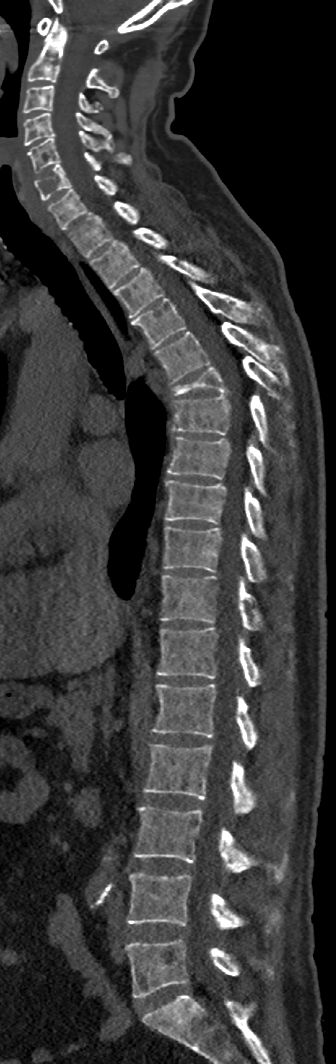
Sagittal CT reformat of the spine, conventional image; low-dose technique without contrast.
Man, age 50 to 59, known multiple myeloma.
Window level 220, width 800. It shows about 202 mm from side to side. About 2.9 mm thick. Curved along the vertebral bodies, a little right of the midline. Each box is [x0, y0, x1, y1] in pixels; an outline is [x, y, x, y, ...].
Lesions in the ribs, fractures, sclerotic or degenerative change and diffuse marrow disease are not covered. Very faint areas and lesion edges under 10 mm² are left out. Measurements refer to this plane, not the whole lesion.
Levels shown: C1 to L5.
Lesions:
6 x 3 mm osteolytic lesion, at [34, 70, 42, 75].
9 x 6 mm osteolytic lesion, at [46, 52, 58, 64].
7 x 4 mm osteolytic lesion, at [29, 98, 36, 107].
5 x 3 mm osteolytic lesion, at [29, 132, 34, 138].
6 x 4 mm osteolytic lesion, at [42, 152, 49, 161].
14 x 11 mm osteolytic lesion, at [38, 173, 58, 193].
9 x 6 mm osteolytic lesion, at [121, 289, 131, 301].
6 x 5 mm osteolytic lesion, at [154, 309, 161, 316].
5 x 4 mm osteolytic lesion, at [162, 303, 169, 309].
7 x 5 mm osteolytic lesion, at [206, 377, 215, 385].
4 x 3 mm osteolytic lesion, at [182, 418, 187, 424].
4 x 3 mm osteolytic lesion, at [183, 404, 189, 409].
5 x 3 mm osteolytic lesion, at [195, 416, 200, 423].
5 x 3 mm osteolytic lesion, at [172, 438, 176, 446].
4 x 4 mm osteolytic lesion, at [193, 465, 199, 471].
9 x 5 mm osteolytic lesion, at [198, 490, 207, 503].
6 x 5 mm osteolytic lesion, at [169, 531, 177, 539].
16 x 7 mm osteolytic lesion, at [167, 584, 179, 609].
5 x 4 mm osteolytic lesion, at [190, 819, 197, 825].
12 x 6 mm osteolytic lesion, at [136, 973, 148, 990].
12 x 9 mm osteolytic lesion, at [162, 946, 176, 964].